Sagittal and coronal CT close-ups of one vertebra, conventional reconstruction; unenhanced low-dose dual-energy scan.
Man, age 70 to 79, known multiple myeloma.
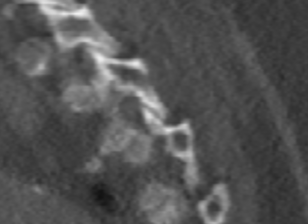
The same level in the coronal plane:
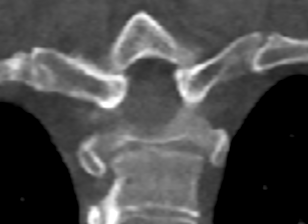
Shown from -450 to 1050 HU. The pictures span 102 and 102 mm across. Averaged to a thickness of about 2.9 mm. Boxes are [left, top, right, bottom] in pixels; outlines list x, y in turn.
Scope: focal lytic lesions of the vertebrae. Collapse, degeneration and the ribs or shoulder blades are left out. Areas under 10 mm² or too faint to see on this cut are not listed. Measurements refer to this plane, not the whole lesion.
The pictures show the cervical and thoracic spine.
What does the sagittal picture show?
10 x 5 mm focal osteolytic lesion, at [116, 66, 141, 83].
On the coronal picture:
9 x 4 mm focal osteolytic lesion, at [198, 64, 220, 82].
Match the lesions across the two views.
The lesion at [116, 66, 141, 83] (sagittal) is the one at [198, 64, 220, 82] (coronal): 8 mm front to back, 7 mm side to side, 6 mm tall.